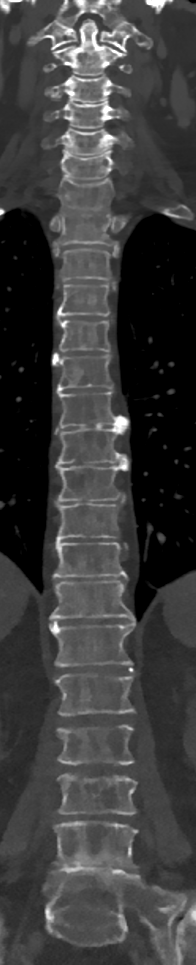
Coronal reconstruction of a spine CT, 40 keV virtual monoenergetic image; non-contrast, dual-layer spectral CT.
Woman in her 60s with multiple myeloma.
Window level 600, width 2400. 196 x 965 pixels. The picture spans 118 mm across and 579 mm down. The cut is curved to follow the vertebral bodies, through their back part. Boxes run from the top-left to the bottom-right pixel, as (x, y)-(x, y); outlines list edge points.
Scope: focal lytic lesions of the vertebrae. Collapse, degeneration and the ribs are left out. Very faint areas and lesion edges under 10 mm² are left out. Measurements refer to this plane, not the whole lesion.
Levels shown: C1 to L5.
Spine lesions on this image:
- Osteolytic lesion, 0.7 x 0.4 cm, at (91, 188)-(97, 198).
- Osteolytic lesion, 1.3 x 0.5 cm, at (97, 325)-(104, 346).
- Osteolytic lesion, 1.2 x 0.9 cm, seen as 2 separate areas, of which the first was measured, (68, 474)-(85, 488) and (84, 432)-(91, 438).
- Osteolytic lesion, 0.8 x 0.5 cm, at (97, 435)-(105, 447).
- Osteolytic lesion, 0.4 x 0.3 cm, at (98, 515)-(102, 520).
- Osteolytic lesion, 1.0 x 0.8 cm, at (111, 743)-(123, 756).
- Osteolytic lesion, 1.3 x 0.9 cm, at (102, 788)-(117, 807).
- Osteolytic lesion, 1.6 x 0.9 cm, at (62, 830)-(77, 856).
- Osteolytic lesion, 1.8 x 1.3 cm, at (86, 825)-(109, 853).
- Osteolytic lesion, 1.5 x 0.7 cm, at (90, 889)-(114, 903).